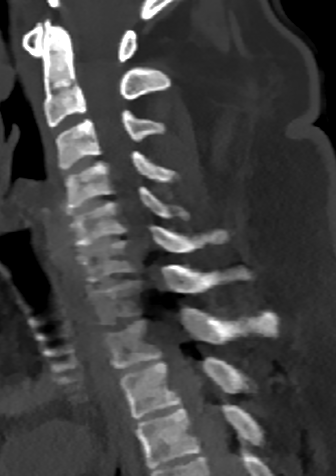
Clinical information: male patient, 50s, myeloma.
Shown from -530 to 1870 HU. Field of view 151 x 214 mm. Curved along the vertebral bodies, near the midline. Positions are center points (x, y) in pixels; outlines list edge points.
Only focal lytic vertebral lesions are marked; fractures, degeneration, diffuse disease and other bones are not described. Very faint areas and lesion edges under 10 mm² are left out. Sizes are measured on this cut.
Sagittal reconstruction of a spine CT, monoenergetic 40 keV image; low-dose, no contrast.
The image shows C1 to T4.
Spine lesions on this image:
7 mm focal lytic lesion, at center (92, 225). 4 mm focal lytic lesion, at center (93, 261). Focal lytic lesion, 6 mm, at center (163, 448).
Total: three focal lytic lesions. Largest: 7 mm.